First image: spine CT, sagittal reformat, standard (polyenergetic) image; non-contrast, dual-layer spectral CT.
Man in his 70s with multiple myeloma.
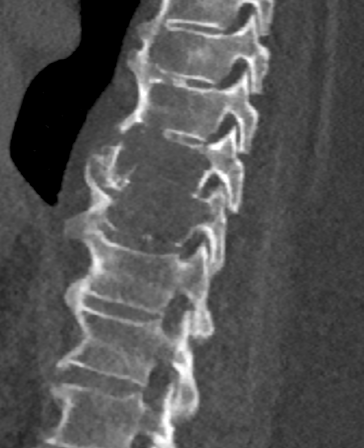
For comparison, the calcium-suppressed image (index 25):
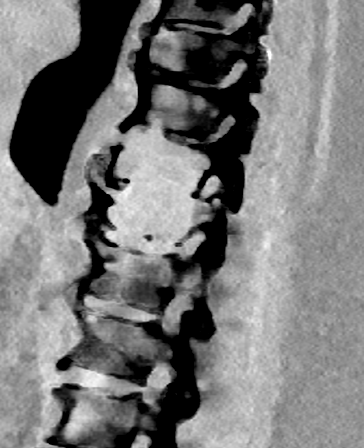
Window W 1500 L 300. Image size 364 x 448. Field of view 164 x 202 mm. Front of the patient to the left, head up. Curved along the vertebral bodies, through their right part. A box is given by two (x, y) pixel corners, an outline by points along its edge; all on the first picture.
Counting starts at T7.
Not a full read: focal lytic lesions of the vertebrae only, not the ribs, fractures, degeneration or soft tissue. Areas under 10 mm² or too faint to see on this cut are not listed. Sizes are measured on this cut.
Vertebrae in view: T7 to L2.
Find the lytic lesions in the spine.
Lytic lesion, 20 x 14 mm, at (149, 29)-(179, 70); mean about 60 HU. 14 x 9 mm lytic lesion, at (154, 85)-(185, 105); mean about 60 HU. Lytic lesion, 52 x 41 mm, outline (135, 138) (161, 138) (196, 150) (209, 161) (196, 180) (196, 189) (188, 193) (194, 200) (185, 233) (168, 229) (174, 240) (156, 239) (154, 231) (119, 227) (108, 216) (108, 207) (120, 207) (128, 218) (135, 211) (119, 195) (130, 187) (136, 165) (120, 172) (118, 160); mean about 20 HU.
In all, three lytic lesions on this image. Largest: 52 x 41 mm.